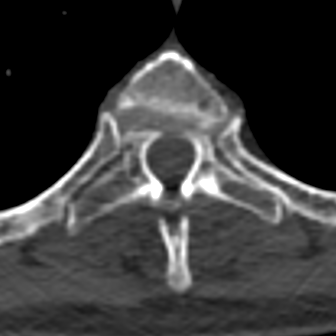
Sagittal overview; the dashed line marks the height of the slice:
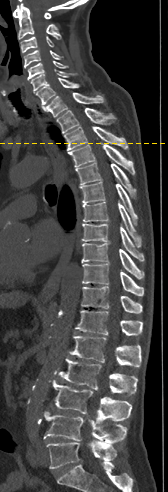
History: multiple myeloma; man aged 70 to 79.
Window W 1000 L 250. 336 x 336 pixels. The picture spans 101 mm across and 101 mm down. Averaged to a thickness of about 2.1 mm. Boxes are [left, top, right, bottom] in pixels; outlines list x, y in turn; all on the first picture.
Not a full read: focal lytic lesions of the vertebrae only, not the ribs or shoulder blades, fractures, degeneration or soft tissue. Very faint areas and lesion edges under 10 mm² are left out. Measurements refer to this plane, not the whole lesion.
Top picture: axial CT of the spine, zoomed in, conventional reconstruction; unenhanced low-dose dual-energy scan.
The slice cuts parts of T3 and T4.
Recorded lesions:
No lytic lesion was outlined on this cut.